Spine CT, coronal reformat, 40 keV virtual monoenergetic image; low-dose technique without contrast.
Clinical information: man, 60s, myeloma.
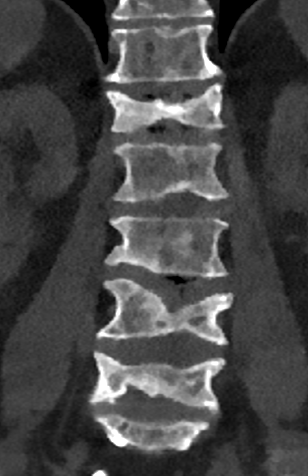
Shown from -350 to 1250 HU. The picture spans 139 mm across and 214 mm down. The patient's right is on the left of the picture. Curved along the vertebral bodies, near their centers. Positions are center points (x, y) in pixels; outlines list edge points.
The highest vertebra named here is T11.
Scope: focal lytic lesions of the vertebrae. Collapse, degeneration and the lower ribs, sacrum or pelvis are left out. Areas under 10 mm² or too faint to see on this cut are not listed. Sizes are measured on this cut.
Vertebrae in view: T11 to L5.
Recorded lesions:
Focal osteolytic lesion, 26 x 16 mm, in 2 parts (size of the first), outline (162, 220) (171, 223) (169, 228) (171, 234) (171, 263) (168, 265) (164, 263) (161, 255) (161, 249) (165, 240) (162, 239) (160, 234) (158, 236) (155, 236) (154, 233) (152, 234) (151, 244) (149, 237) (145, 239) (145, 242) (144, 235) (142, 234) (137, 240) (135, 238) (135, 231) (131, 231) (133, 229) (134, 221) (139, 223) (147, 221) (149, 225) (151, 222) (153, 228) (157, 222) and outline (199, 219) (201, 221) (203, 219) (208, 224) (211, 223) (212, 219) (215, 223) (212, 232) (212, 243) (210, 245) (210, 256) (207, 261) (202, 260) (199, 250) (197, 253) (194, 250) (194, 234) (190, 232) (187, 227) (188, 222) (194, 225). Focal osteolytic lesion, 18 x 11 mm, in 3 parts (size of the first), outline (140, 294) (145, 298) (145, 301) (137, 305) (137, 312) (140, 313) (143, 310) (143, 319) (140, 317) (138, 322) (136, 317) (132, 322) (134, 331) (127, 332) (123, 321) (121, 327) (120, 326) (122, 308) (130, 297), center (148, 323) and center (161, 323). Focal osteolytic lesion, 7 x 4 mm, at center (197, 320). 8 x 6 mm focal osteolytic lesion, at center (172, 377).
Summary: four focal osteolytic lesions. Largest: 26 x 16 mm.